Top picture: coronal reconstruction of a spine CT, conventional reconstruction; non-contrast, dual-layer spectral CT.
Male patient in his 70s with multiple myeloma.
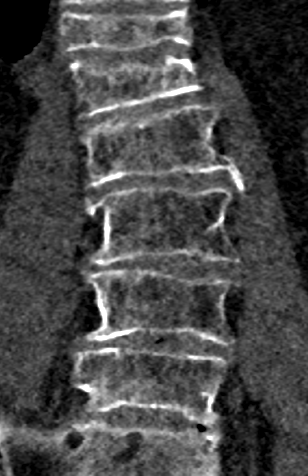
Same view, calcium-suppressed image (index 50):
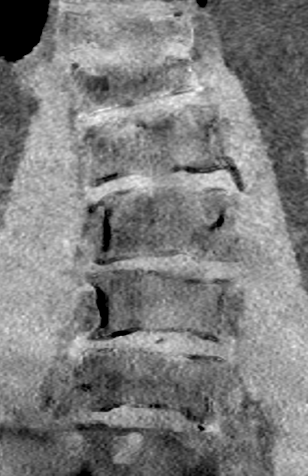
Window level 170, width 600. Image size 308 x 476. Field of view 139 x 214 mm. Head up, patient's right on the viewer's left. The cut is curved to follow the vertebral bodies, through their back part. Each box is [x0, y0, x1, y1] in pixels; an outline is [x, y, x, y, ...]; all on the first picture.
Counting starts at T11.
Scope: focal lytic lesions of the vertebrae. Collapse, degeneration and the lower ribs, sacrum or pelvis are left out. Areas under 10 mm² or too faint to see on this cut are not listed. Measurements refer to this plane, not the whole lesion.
Vertebrae in view: T11 to L5.
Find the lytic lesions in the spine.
[{"label": "focal osteolytic lesion", "size": "0.6 x 0.6 cm", "location": "[154, 22, 167, 35]"},
{"label": "focal osteolytic lesion", "size": "1.4 x 0.6 cm", "location": "[117, 78, 147, 90]"},
{"label": "focal osteolytic lesion", "size": "0.6 x 0.4 cm", "location": "[168, 70, 179, 79]"},
{"label": "focal osteolytic lesion", "size": "1.4 x 1.0 cm", "location": "[94, 141, 116, 172]"},
{"label": "focal osteolytic lesion", "size": "2.3 x 1.3 cm", "location": "[170, 114, 198, 163]"},
{"label": "focal osteolytic lesion", "size": "3.0 x 1.6 cm", "location": "in 4 parts (size of the first), outline [219, 196, 221, 199, 217, 210, 218, 213, 215, 214, 214, 221, 202, 230, 194, 230, 186, 226, 181, 226, 181, 224, 187, 222, 186, 217, 182, 208, 177, 207, 172, 198, 168, 198, 164, 203, 156, 202, 158, 200, 157, 197, 179, 197, 185, 200, 186, 204, 201, 207, 203, 201, 211, 201, 214, 197], [112, 211, 134, 234], [146, 236, 184, 243] and [159, 211, 176, 214]"},
{"label": "focal osteolytic lesion", "size": "0.9 x 0.5 cm", "location": "[113, 284, 125, 303]"},
{"label": "focal osteolytic lesion", "size": "1.9 x 0.8 cm", "location": "[193, 286, 213, 327]"},
{"label": "focal osteolytic lesion", "size": "0.8 x 0.4 cm", "location": "[193, 364, 210, 373]"}]